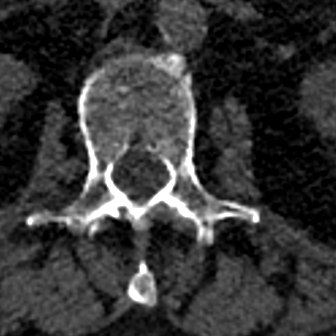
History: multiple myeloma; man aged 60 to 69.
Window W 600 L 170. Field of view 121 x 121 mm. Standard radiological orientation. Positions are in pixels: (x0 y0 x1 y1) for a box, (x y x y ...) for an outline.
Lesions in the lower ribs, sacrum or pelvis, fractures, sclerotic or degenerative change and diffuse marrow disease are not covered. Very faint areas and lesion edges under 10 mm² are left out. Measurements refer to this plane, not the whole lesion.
Axial CT of the spine, zoomed in, standard (polyenergetic) image; unenhanced low-dose dual-energy scan.
Lumbar spine.
Recorded lesions:
10 x 5 mm osteolytic lesion, at (86 182 106 205).
Total: one osteolytic lesion.